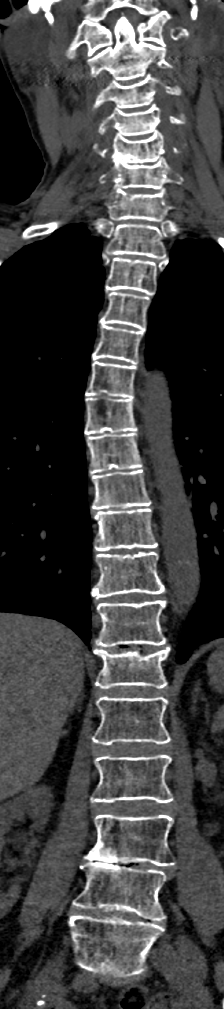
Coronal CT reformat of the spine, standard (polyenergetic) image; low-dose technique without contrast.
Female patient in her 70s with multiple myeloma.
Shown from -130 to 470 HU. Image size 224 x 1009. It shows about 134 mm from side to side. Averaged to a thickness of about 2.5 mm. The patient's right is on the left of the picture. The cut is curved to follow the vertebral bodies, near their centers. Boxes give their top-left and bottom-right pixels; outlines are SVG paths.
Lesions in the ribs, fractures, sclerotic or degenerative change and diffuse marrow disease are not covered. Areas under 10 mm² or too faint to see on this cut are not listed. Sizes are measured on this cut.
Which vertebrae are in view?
The image shows C1 to L5.
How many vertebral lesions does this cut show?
13 focal lytic lesions.
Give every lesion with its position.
10 x 4 mm focal lytic lesion, at x1=137 y1=83 x2=150 y2=91.
7 x 4 mm focal lytic lesion, at x1=123 y1=174 x2=129 y2=184.
6 x 4 mm focal lytic lesion, at x1=114 y1=194 x2=121 y2=202.
8 x 6 mm focal lytic lesion, at x1=142 y1=279 x2=153 y2=288.
7 x 2 mm focal lytic lesion, at x1=137 y1=306 x2=140 y2=316.
9 x 5 mm focal lytic lesion, at x1=99 y1=341 x2=108 y2=354.
9 x 4 mm focal lytic lesion, at x1=94 y1=380 x2=107 y2=388.
12 x 7 mm focal lytic lesion, at x1=95 y1=399 x2=106 y2=417.
4 x 3 mm focal lytic lesion, at x1=107 y1=456 x2=111 y2=462.
7 x 3 mm focal lytic lesion, at x1=139 y1=561 x2=143 y2=572.
6 x 3 mm focal lytic lesion, at x1=146 y1=712 x2=151 y2=720.
16 x 6 mm focal lytic lesion, in 2 parts (size of the first), x1=110 y1=820 x2=120 y2=845 and x1=102 y1=819 x2=106 y2=827.
6 x 4 mm focal lytic lesion, at x1=165 y1=854 x2=172 y2=862.